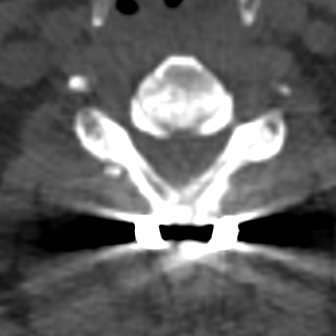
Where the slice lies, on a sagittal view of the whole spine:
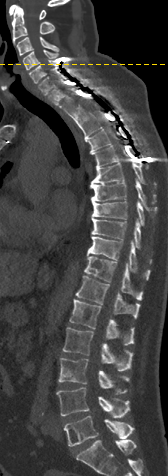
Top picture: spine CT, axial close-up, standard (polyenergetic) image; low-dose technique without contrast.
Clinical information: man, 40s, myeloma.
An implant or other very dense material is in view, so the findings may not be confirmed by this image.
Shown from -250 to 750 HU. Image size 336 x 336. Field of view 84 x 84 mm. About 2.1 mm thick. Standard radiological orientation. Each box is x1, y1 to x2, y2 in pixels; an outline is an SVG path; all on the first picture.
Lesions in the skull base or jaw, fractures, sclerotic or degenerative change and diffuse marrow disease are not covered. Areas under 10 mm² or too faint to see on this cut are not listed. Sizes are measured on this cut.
Levels in the slice: C4 and C5.
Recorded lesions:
No focal lytic lesion is marked on this image.